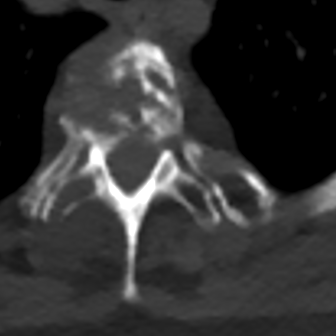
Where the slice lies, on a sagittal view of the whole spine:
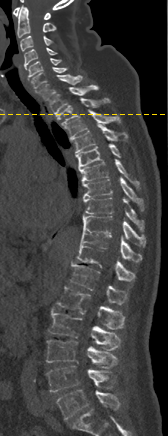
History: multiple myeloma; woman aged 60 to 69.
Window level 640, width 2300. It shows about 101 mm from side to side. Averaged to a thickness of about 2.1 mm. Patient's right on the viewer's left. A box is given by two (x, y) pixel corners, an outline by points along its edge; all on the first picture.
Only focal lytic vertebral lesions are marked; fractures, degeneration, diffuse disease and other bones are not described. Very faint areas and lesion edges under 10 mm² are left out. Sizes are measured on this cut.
Top picture: axial CT of the spine, zoomed in, 40 keV virtual monoenergetic image; unenhanced low-dose dual-energy scan.
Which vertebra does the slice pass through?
Levels in the slice: T1, T2 and T3.
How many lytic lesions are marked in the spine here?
One focal lytic lesion.
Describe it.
- 23 x 15 mm focal lytic lesion, in 2 parts (size of the first), outline (131, 72) (140, 89) (155, 101) (140, 110) (140, 119) (133, 123) (123, 111) (113, 108) (113, 133) (95, 130) (89, 123) (82, 122) (80, 115) (92, 106) (106, 83) (121, 79) and (149, 72)-(173, 94).